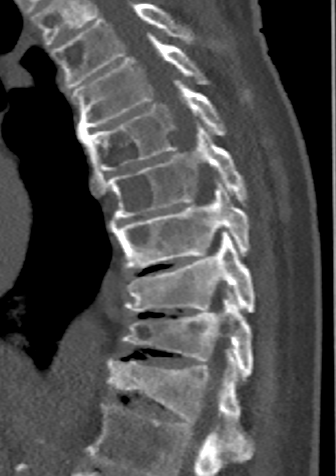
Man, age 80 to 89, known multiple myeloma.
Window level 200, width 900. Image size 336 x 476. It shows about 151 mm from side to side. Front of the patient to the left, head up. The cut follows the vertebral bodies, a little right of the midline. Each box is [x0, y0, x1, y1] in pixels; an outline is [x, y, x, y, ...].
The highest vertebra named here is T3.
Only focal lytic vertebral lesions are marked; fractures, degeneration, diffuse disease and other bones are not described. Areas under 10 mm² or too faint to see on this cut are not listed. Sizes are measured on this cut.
Sagittal CT reformat of the spine, monoenergetic 80 keV image; low-dose, no contrast.
Levels shown: T3 to L1.
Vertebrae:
T3: [15, 0, 38, 11]; T4: [32, 0, 96, 43]; T5: [52, 5, 187, 87]; T6: [73, 34, 206, 129]; T7: [77, 81, 226, 178]; T8: [93, 129, 246, 217]; T9: [112, 185, 248, 267]; T10: [125, 233, 252, 311]; T11: [124, 295, 252, 375]; T12: [108, 358, 252, 458]; L1: [88, 406, 226, 475]
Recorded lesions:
9 by 6 mm lytic lesion, at [43, 14, 61, 27]. 13 by 9 mm lytic lesion, at [62, 41, 83, 67]. Lytic lesion, 6 by 4 mm, at [91, 105, 100, 118]. Lytic lesion, 17 by 14 mm, at [102, 132, 137, 166]. 7 by 5 mm lytic lesion, at [167, 132, 178, 145]. 19 by 14 mm lytic lesion, at [117, 176, 152, 211]. 10 by 9 mm lytic lesion, at [129, 225, 148, 245]. 8 by 6 mm lytic lesion, seen as 2 separate areas, of which the first was measured, [136, 325, 150, 338] and [188, 324, 202, 330].
Summary: eight lytic lesions. Largest: 19 by 14 mm.